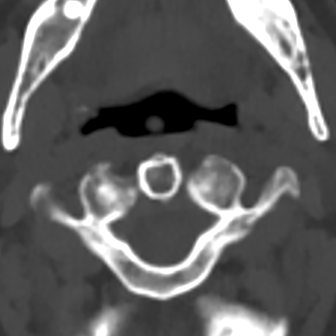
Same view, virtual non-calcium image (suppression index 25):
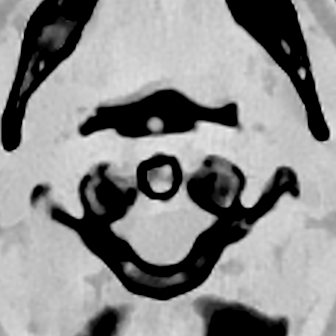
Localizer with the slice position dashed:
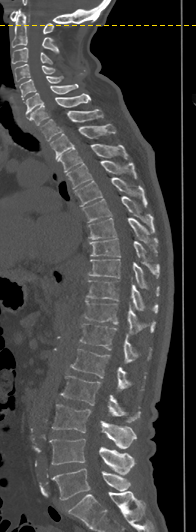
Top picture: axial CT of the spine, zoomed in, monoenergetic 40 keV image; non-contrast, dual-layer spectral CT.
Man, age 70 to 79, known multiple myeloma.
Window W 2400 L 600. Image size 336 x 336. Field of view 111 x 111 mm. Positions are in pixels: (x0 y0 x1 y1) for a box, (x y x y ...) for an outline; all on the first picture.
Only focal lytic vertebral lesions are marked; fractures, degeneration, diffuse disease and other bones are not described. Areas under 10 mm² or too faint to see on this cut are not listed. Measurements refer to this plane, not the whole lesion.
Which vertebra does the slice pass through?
The slice cuts parts of C1 and C2.
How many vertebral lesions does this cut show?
One focal lytic lesion.
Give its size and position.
Focal lytic lesion, 0.9 x 0.6 cm, outline (162 167 170 169 169 187 168 189 153 189 152 183 158 179).